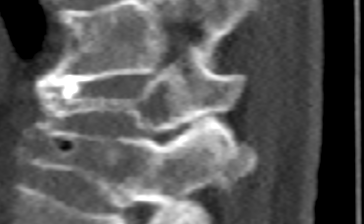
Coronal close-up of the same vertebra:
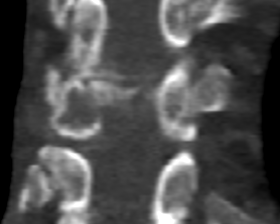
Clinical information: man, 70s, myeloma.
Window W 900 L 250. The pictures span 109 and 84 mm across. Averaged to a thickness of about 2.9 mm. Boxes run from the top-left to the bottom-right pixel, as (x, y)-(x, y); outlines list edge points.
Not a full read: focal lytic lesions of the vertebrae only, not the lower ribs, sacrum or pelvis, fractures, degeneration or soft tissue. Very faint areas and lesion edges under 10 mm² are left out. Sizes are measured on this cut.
Spine CT, one level in sagittal and coronal reformats, virtual monoenergetic reconstruction at 80 keV; low-dose, no contrast.
The pictures show the thoracic and lumbar spine.
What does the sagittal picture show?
- Osteolytic lesion, 11 x 8 mm, at (118, 17)-(145, 52).
- Osteolytic lesion, 12 x 9 mm, at (140, 85)-(171, 122).
- Osteolytic lesion, 15 x 9 mm, outline (125, 147) (132, 148) (136, 157) (136, 168) (121, 180) (115, 180) (88, 164) (88, 161) (93, 159) (114, 165) (126, 156).
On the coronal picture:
- Osteolytic lesion, 12 x 11 mm, at (60, 90)-(99, 127).
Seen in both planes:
Sagittal (140, 85)-(171, 122) matches coronal (60, 90)-(99, 127); AP 9 mm, transverse 12 mm, craniocaudal 11 mm.